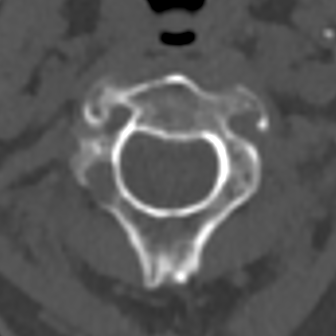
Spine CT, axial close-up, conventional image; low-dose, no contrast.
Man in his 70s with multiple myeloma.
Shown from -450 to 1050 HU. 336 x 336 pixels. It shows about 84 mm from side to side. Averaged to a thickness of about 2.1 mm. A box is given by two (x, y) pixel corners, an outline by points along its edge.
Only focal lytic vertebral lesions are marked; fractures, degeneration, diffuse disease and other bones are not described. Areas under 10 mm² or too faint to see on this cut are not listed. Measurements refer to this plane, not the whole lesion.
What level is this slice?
This is C2.
The vertebra's cross-section is at (71, 72)-(268, 286).
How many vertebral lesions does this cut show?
Two focal lytic lesions.
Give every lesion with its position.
0.8 x 0.6 cm focal lytic lesion, at (89, 163)-(111, 192).
1.2 x 0.4 cm focal lytic lesion, at (140, 84)-(189, 98).